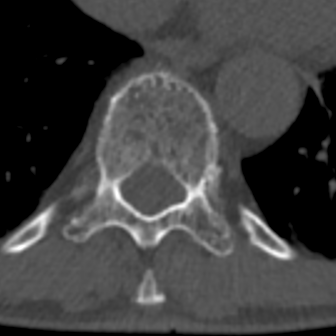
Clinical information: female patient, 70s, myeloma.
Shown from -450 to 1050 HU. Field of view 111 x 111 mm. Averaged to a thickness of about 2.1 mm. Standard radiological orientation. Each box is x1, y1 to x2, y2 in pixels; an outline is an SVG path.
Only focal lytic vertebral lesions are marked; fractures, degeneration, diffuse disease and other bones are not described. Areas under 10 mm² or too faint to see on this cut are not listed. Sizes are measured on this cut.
Axial CT slice, enlarged on the vertebra, conventional image; unenhanced low-dose dual-energy scan.
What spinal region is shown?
The slice lies in the thoracic spine.
Levels in the slice: T9 and T10.
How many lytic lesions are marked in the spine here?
One osteolytic lesion.
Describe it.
Osteolytic lesion, 8 by 6 mm, at x1=128 y1=88 x2=150 y2=106.